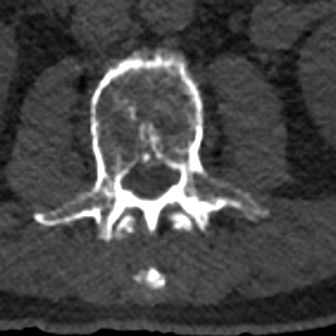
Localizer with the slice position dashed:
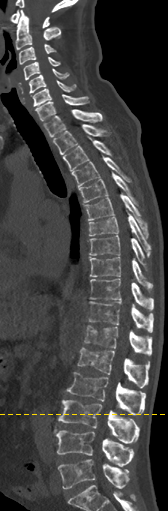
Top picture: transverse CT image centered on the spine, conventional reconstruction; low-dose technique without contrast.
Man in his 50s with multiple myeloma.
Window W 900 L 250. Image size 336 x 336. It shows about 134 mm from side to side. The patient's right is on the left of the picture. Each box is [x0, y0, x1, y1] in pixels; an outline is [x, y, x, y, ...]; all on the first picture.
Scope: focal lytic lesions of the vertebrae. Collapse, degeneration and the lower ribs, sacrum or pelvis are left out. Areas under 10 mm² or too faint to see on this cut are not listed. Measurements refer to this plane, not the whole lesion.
Levels in the slice: L2 and L3.
Vertebra: [36, 52, 263, 239].
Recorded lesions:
42 mm focal osteolytic lesion, outline [144, 71, 165, 71, 168, 76, 178, 77, 178, 88, 187, 96, 180, 116, 187, 119, 194, 139, 184, 146, 170, 146, 165, 153, 161, 132, 151, 120, 144, 120, 137, 125, 137, 140, 149, 150, 124, 160, 122, 146, 110, 139, 100, 142, 96, 107, 105, 88].
Total: one focal osteolytic lesion.